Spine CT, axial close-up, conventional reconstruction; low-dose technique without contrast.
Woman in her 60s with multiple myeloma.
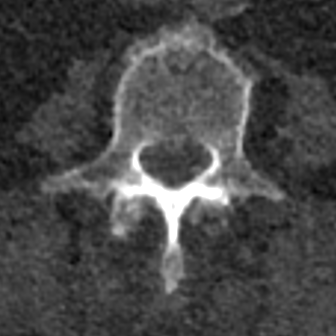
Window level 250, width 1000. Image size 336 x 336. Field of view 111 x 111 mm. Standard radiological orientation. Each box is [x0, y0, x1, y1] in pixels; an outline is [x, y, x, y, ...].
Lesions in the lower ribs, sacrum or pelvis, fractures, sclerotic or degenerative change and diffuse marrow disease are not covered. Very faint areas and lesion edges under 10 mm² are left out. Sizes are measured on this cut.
The slice lies in the lumbar spine.
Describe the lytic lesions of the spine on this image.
Focal osteolytic lesion, 8 x 3 mm, at [133, 93, 144, 115]. Focal osteolytic lesion, 8 x 4 mm, at [169, 63, 194, 74].
Total: two focal osteolytic lesions.